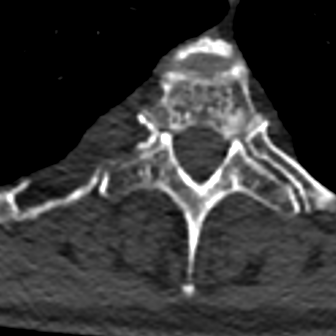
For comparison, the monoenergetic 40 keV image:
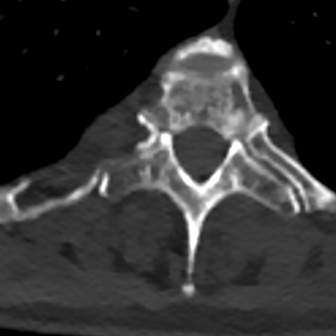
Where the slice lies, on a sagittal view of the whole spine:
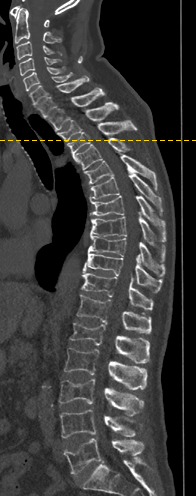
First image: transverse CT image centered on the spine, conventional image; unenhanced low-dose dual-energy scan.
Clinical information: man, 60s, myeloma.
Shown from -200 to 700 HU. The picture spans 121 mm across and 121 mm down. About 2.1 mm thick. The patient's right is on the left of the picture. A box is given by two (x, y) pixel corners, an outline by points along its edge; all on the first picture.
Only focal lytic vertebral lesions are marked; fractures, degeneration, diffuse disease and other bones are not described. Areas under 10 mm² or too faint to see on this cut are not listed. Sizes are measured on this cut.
The slice cuts parts of T2, T3 and T4.
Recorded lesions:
- Osteolytic lesion, 15 mm, outline (185, 99) (190, 102) (191, 113) (201, 112) (206, 102) (214, 100) (215, 104) (207, 108) (208, 117) (205, 120) (193, 120) (190, 112) (181, 114) (175, 110) (176, 105) (185, 103).
- Osteolytic lesion, 11 mm, at (232, 83)-(247, 109).